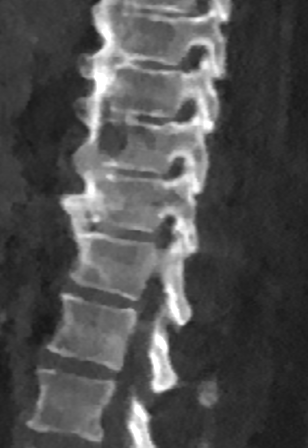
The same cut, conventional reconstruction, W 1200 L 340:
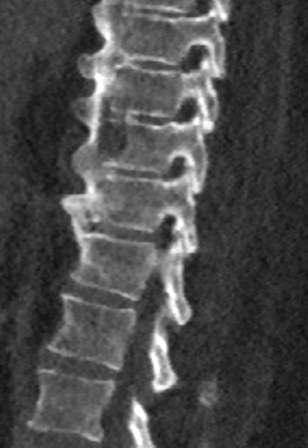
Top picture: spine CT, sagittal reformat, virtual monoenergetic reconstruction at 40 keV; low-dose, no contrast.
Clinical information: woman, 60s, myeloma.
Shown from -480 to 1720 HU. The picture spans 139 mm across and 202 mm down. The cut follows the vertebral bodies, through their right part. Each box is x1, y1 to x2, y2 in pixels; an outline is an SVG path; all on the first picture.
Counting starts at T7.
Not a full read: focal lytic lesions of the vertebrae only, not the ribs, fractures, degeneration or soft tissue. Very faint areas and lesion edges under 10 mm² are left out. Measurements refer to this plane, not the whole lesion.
Levels shown: T7 to L2.
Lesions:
Focal lytic lesion, 0.6 x 0.4 cm, at x1=112 y1=5 x2=122 y2=15. Focal lytic lesion, 0.7 x 0.3 cm, at x1=103 y1=102 x2=110 y2=117. 2.2 x 1.5 cm focal lytic lesion, outline M105 121L114 126L124 122L128 131L134 126H142L145 130L144 133L129 131L127 133V142L124 148L116 153H108L99 147V136Z. 0.7 x 0.5 cm focal lytic lesion, at x1=165 y1=192 x2=180 y2=205.
Summary: four focal lytic lesions. Largest: 2.2 x 1.5 cm.